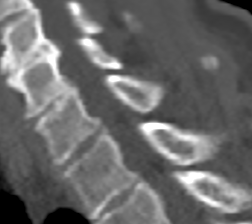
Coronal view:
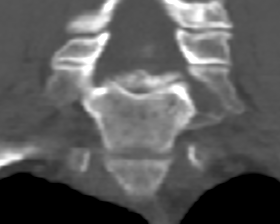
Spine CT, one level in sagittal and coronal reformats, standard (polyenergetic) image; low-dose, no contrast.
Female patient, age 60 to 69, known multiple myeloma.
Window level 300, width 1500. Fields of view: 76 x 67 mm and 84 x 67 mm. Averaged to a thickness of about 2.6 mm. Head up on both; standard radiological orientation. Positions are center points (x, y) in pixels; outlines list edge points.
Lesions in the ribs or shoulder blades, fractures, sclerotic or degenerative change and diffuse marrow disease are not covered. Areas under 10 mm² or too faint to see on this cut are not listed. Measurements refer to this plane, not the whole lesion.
Region: cervical and thoracic spine.
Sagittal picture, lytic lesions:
No lytic lesion is recorded on this cut.
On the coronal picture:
No focal lytic lesion is marked on this image.